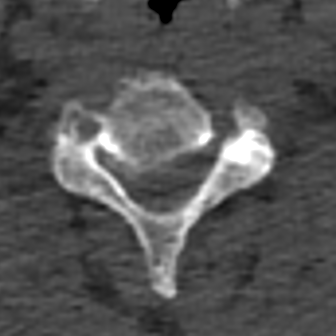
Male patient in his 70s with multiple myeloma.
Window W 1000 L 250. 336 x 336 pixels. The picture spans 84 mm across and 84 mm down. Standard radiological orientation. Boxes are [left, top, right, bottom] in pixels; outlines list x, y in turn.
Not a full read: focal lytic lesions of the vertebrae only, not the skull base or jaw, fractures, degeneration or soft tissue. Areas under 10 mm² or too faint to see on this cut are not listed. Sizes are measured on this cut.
Axial CT of the spine, zoomed in, conventional image; non-contrast, dual-layer spectral CT.
Region: cervical spine.
The vertebra's cross-section is at [51, 75, 273, 297].
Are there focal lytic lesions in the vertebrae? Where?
No focal lytic lesion is marked on this image.